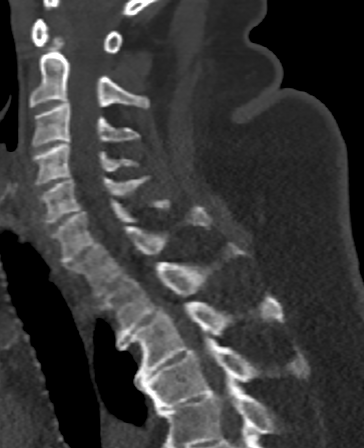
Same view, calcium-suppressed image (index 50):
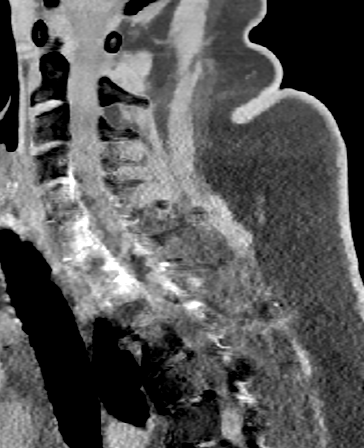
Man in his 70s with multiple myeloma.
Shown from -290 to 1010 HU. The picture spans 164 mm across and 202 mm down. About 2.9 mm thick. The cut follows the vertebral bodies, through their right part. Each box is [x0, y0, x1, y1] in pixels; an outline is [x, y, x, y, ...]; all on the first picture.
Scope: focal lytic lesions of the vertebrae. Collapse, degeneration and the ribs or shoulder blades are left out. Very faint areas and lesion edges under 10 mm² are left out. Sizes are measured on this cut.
Top picture: sagittal CT reformat of the spine, conventional image; non-contrast, dual-layer spectral CT.
Levels shown: C1 to T5.
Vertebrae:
C1: [31, 19, 121, 52]; C2: [28, 51, 149, 108]; C3: [33, 100, 140, 146]; C4: [34, 144, 131, 183]; C5: [41, 177, 147, 222]; C6: [52, 199, 169, 264]; C7: [69, 206, 210, 294]; T1: [102, 251, 242, 344]; T2: [120, 298, 282, 387]; T3: [141, 339, 307, 413]; T4: [161, 379, 275, 447]; T5: [207, 427, 262, 447]
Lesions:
No lytic lesion is recorded on this cut.